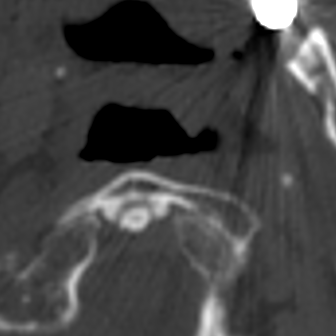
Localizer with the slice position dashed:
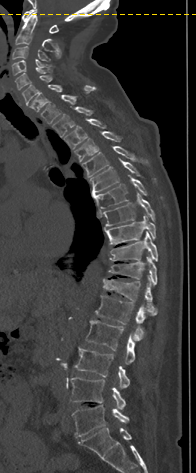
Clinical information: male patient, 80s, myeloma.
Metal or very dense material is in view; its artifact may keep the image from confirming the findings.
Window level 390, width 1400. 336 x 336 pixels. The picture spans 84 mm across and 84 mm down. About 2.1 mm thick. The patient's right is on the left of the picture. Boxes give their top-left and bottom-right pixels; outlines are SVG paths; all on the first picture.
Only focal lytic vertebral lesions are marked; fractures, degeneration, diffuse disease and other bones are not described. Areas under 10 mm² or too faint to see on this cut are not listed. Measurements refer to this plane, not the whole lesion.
First image: transverse CT image centered on the spine, virtual monoenergetic reconstruction at 120 keV; unenhanced low-dose dual-energy scan.
Levels in the slice: C1 and C2.
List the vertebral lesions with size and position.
No lytic lesion is recorded on this cut.